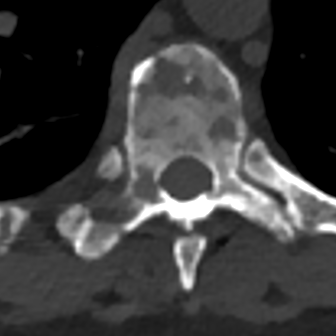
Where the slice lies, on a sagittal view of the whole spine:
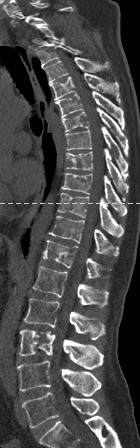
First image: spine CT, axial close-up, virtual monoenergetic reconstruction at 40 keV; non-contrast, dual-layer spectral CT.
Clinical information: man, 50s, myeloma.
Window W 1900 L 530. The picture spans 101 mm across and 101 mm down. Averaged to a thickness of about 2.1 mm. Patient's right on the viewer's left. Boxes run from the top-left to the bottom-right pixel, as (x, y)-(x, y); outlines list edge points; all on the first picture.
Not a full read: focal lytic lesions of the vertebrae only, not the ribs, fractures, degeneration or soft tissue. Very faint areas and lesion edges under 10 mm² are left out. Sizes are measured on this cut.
Levels in the slice: T9 and T10.
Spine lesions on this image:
Focal osteolytic lesion, 2.0 x 1.2 cm, seen as 2 separate areas, of which the first was measured, (141, 58)-(205, 99) and (213, 88)-(224, 99). Focal osteolytic lesion, 0.9 x 0.7 cm, at (209, 116)-(234, 144).
Total: two focal osteolytic lesions. Largest: 2.0 x 1.2 cm.